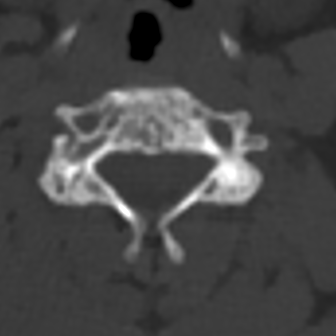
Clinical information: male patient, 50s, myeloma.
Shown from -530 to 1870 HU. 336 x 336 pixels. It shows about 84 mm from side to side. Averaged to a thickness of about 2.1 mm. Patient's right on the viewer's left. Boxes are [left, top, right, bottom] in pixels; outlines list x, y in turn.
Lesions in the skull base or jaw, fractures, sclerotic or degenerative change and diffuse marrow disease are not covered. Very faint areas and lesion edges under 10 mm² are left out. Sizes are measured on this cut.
Transverse CT image centered on the spine, virtual monoenergetic reconstruction at 40 keV; low-dose technique without contrast.
The slice lies in the cervical spine.
Spine lesions on this image:
Lytic lesion, 6 by 5 mm, at [104, 104, 125, 126].
Total: one lytic lesion.